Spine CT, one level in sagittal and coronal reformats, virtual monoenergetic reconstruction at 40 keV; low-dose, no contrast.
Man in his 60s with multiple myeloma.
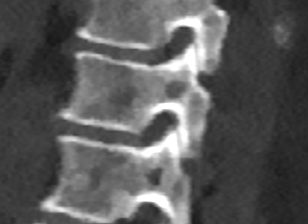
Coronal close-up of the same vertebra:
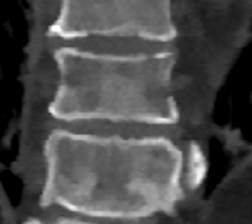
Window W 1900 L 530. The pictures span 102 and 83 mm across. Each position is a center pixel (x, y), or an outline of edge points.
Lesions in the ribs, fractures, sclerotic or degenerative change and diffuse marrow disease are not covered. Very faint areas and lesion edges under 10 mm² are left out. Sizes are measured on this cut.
Thoracic spine.
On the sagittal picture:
10 by 7 mm lytic lesion, at center (122, 100).
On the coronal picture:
Lytic lesion, 13 by 11 mm, at center (83, 72). Lytic lesion, 12 by 8 mm, at center (156, 100).
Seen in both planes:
The lesion at center (122, 100) (sagittal) is the one at center (156, 100) (coronal): 9 mm front to back, 8 mm side to side, 11 mm tall.